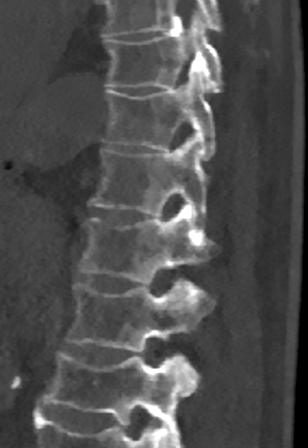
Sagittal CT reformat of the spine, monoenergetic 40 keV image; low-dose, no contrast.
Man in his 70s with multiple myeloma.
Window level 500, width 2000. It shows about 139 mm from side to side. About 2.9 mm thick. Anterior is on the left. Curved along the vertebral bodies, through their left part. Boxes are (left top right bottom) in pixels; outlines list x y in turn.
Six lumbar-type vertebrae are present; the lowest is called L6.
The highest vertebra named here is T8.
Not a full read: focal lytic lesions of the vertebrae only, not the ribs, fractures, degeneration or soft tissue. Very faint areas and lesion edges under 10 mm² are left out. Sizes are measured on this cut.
Levels shown: T8 to L3.
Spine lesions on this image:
Partly shown focal osteolytic lesion, at (116 0 129 15). 6 x 2 mm focal osteolytic lesion, at (116 120 128 124). 10 x 7 mm focal osteolytic lesion, at (161 109 180 127). 11 x 9 mm focal osteolytic lesion, outline (105 317 122 322 114 340 102 336 104 331 101 328 106 325). 9 x 6 mm focal osteolytic lesion, at (154 315 173 327). Focal osteolytic lesion, 11 x 6 mm, at (100 373 122 387). Focal osteolytic lesion, partly shown, at (61 440 92 447).
In all, seven focal osteolytic lesions on this image.